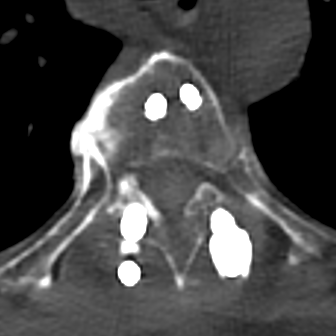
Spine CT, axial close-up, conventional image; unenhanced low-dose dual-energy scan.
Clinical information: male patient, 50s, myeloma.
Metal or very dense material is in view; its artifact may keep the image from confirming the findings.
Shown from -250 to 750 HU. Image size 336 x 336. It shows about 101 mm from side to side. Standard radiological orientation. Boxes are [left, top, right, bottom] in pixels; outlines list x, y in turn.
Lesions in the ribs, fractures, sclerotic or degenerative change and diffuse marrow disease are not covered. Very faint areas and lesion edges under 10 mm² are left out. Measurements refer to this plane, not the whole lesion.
Region: thoracic spine.
The vertebra's cross-section is at [89, 53, 233, 289].
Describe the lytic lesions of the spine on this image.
No focal lytic lesion is marked on this image.